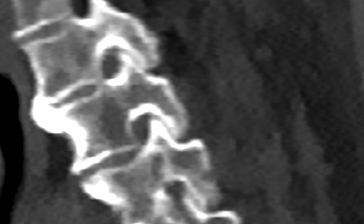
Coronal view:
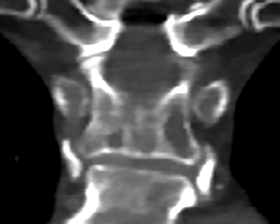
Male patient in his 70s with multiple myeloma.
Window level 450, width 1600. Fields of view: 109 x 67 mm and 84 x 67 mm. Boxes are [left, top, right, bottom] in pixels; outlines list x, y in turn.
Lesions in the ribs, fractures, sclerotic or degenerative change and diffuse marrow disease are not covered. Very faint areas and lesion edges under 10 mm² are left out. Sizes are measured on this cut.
Spine CT, one level in sagittal and coronal reformats, virtual monoenergetic reconstruction at 40 keV; low-dose, no contrast.
Thoracic spine.
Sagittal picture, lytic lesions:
Osteolytic lesion, 4 by 3 mm, at [54, 68, 65, 80].
Osteolytic lesion, 7 by 4 mm, at [74, 45, 88, 66].
Osteolytic lesion, 15 by 7 mm, at [101, 98, 127, 146].
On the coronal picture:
- Osteolytic lesion, 6 by 5 mm, at [106, 130, 121, 147].
- Osteolytic lesion, 16 by 7 mm, at [164, 107, 189, 158].
- Osteolytic lesion, partly visible, seen as 2 separate areas, [125, 207, 166, 223] and [148, 189, 163, 201].
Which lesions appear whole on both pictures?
The lesion at [101, 98, 127, 146] (sagittal) is the one at [164, 107, 189, 158] (coronal): 8 mm front to back, 8 mm side to side, 15 mm tall.